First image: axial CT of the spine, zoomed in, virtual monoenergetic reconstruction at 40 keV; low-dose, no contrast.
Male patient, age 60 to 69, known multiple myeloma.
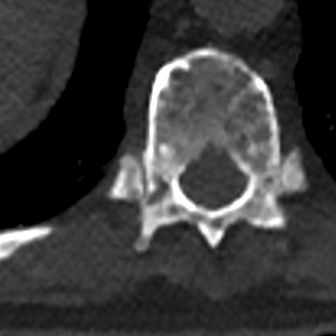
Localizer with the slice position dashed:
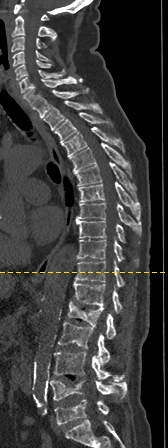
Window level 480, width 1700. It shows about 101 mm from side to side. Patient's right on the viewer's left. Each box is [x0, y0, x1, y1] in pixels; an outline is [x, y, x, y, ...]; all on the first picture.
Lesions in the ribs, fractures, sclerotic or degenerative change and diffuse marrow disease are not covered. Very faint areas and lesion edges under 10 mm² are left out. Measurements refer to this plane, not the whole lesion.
The slice passes through T11.
The vertebra's cross-section is at [137, 48, 285, 249].
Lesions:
8 x 3 mm focal osteolytic lesion, at [150, 180, 167, 202].
In all, one focal osteolytic lesion on this image.